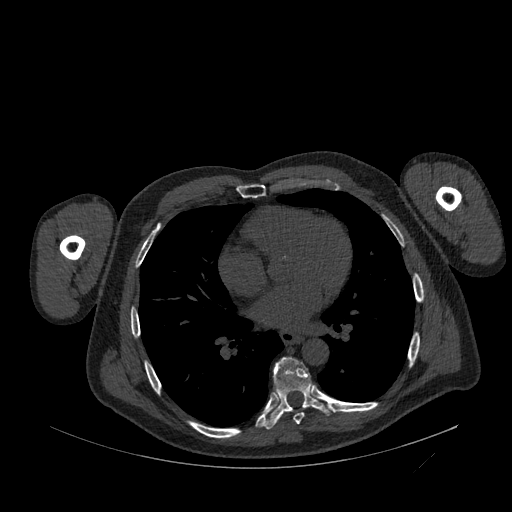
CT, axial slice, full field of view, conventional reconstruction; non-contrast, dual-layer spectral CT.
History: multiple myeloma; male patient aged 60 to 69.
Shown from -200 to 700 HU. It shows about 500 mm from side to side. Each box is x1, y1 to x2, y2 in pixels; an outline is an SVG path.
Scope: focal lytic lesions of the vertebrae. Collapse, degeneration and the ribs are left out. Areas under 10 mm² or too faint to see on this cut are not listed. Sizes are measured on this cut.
Region: thoracic spine.
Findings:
No lytic lesion was outlined on this cut.